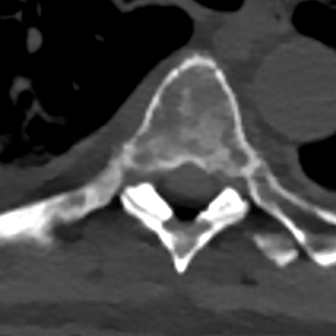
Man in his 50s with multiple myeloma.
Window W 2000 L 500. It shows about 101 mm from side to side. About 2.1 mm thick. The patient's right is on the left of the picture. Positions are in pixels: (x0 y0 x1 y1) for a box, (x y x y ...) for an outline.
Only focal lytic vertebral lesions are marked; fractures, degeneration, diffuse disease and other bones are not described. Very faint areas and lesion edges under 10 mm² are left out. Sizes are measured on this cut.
Spine CT, axial close-up, 40 keV virtual monoenergetic image; non-contrast, dual-layer spectral CT.
Thoracic spine.
The slice cuts parts of T5 and T6.
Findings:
- Focal osteolytic lesion, 5 x 4 mm, at (137 151 151 163).
- Focal osteolytic lesion, 25 x 15 mm, seen as 4 separate areas, of which the first was measured, outline (189 69 197 72 201 78 214 79 227 99 219 106 200 113 197 125 182 125 176 134 154 131 152 119 156 111 164 108 162 96 166 88), outline (215 113 222 113 234 122 234 135 228 144 222 142 222 131 228 124 223 119 214 118), (184 139 199 153) and (232 151 243 163).